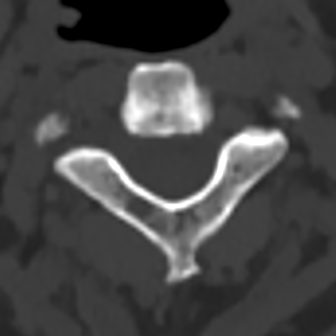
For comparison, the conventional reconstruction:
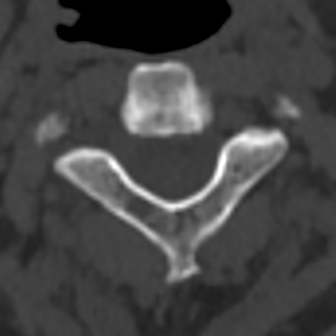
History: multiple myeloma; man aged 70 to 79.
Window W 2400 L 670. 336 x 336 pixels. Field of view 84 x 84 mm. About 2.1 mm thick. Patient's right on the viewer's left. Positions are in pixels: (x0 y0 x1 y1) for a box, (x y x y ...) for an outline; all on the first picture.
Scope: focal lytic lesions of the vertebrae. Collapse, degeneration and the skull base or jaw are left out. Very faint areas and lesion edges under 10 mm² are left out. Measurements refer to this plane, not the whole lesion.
First image: axial CT of the spine, zoomed in, 40 keV virtual monoenergetic image; low-dose technique without contrast.
Level: C2.
Recorded lesions:
No focal lytic lesion is marked on this image.